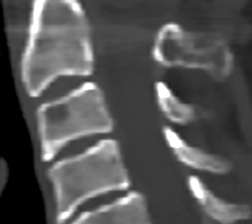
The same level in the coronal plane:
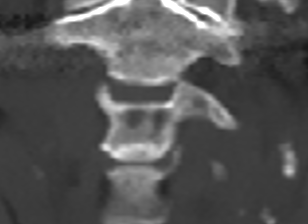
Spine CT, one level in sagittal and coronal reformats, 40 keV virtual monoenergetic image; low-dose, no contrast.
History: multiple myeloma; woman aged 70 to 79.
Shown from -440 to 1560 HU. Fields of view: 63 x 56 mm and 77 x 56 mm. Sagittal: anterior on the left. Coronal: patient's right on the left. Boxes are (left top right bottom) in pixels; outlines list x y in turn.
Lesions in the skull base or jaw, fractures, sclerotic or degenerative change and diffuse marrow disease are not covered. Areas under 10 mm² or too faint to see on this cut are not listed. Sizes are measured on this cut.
The pictures show the cervical spine.
The pictures are centered on C3. Also in view: C1, C2, C4 and C5.
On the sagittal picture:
- 5 x 4 mm lytic lesion, at (163 40 181 57).
- 6 x 5 mm lytic lesion, outline (59 104 68 106 68 118 59 124 51 124 46 119 46 110).
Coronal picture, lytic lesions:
7 x 4 mm lytic lesion, outline (129 110 143 110 149 116 136 128 128 128 123 116).
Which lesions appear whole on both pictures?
Sagittal (46 104 68 124) matches coronal (123 110 149 128); AP 6 mm, transverse 7 mm, craniocaudal 5 mm.